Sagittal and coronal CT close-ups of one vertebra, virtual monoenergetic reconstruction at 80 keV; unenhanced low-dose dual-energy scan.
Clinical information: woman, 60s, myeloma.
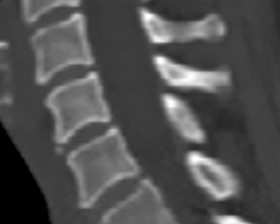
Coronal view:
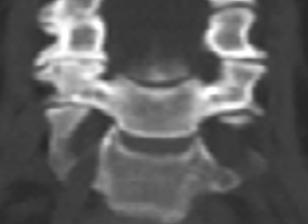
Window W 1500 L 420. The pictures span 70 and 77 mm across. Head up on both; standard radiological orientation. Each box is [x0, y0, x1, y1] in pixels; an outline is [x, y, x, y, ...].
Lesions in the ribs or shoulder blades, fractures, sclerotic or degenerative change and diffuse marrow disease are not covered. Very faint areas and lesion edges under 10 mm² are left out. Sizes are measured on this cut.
The pictures show the cervical spine.
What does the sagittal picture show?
No lytic lesion was outlined on this cut.
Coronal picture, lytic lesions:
No lytic lesion was outlined on this cut.